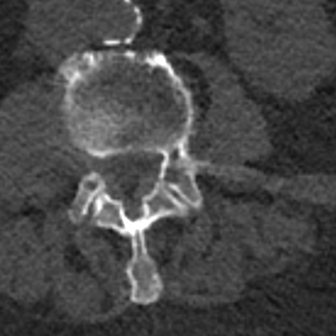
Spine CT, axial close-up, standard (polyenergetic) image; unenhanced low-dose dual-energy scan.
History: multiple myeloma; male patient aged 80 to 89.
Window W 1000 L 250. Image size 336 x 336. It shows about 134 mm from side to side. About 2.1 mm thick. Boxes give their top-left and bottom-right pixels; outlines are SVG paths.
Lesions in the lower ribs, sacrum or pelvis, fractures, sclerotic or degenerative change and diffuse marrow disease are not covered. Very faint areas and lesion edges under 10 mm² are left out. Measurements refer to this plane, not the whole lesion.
Region: lumbar spine.
The slice cuts parts of L3 and L4.
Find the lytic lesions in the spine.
- 8 by 6 mm osteolytic lesion, at x1=157 y1=88 x2=172 y2=106.